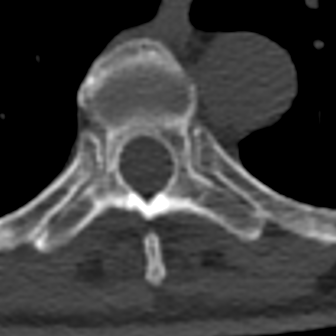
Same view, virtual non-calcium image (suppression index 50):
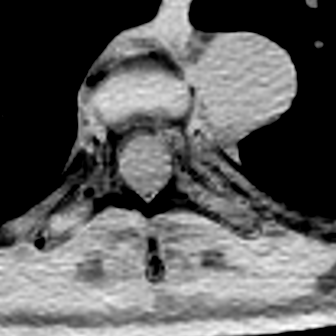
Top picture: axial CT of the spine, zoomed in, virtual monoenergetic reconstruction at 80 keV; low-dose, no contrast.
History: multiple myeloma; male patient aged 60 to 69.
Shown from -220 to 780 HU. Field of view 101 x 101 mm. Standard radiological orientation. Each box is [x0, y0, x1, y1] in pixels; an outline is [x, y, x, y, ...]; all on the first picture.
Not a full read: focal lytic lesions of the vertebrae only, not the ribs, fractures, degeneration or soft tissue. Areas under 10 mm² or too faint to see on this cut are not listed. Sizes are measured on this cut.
The slice lies in the thoracic spine.
Findings:
[{"label": "focal osteolytic lesion", "size": "8 x 4 mm", "location": "[162, 129, 183, 148]"}]